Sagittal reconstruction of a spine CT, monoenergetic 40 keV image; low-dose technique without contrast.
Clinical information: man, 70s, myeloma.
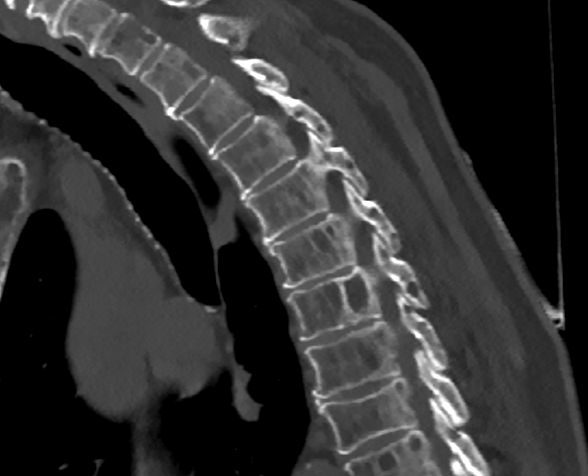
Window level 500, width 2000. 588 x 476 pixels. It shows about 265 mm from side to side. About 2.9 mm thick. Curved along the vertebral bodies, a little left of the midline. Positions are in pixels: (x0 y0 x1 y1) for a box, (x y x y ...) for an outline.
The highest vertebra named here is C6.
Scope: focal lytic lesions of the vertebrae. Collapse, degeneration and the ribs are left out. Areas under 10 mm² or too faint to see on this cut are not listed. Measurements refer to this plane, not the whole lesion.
Vertebrae in view: C6 to T11.
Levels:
C6: (27 0 69 37)
C7: (62 0 115 54)
T1: (100 0 207 74)
T2: (140 14 247 116)
T3: (179 59 288 153)
T4: (214 85 332 198)
T5: (245 132 367 241)
T6: (270 181 399 287)
T7: (287 236 427 338)
T8: (305 296 447 397)
T9: (318 352 469 453)
T10: (344 401 488 475)
T11: (452 460 466 475)
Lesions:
0.7 x 0.5 cm lytic lesion, at (112 31 125 44).
0.5 x 0.4 cm lytic lesion, at (155 63 163 73).
0.8 x 0.4 cm lytic lesion, at (183 63 197 77).
1.6 x 0.7 cm lytic lesion, outline (197 110 202 111 202 118 208 122 215 131 215 136 212 140 208 140 200 130 198 124 190 120 190 117 193 115 192 112).
1.9 x 1.1 cm lytic lesion, outline (242 145 247 146 247 149 243 152 239 164 249 164 252 168 253 173 249 180 249 185 242 183 242 178 236 170 238 168 237 163 225 156 227 150 234 146).
0.6 x 0.5 cm lytic lesion, at (257 134 267 146).
0.8 x 0.4 cm lytic lesion, in 2 parts (size of the first), (296 192 307 206) and (270 207 277 217).
1.4 x 1.0 cm lytic lesion, in 2 parts (size of the first), outline (328 226 332 228 332 235 329 236 328 239 330 241 330 247 334 251 325 252 320 256 318 253 321 250 311 236 316 229 325 234) and outline (283 253 286 253 290 257 299 256 304 262 306 267 302 272 297 274 297 280 292 280 289 273 289 266).
1.7 x 1.1 cm lytic lesion, in 3 parts (size of the first), outline (331 284 334 284 338 288 338 298 342 303 338 312 338 317 334 322 323 317 320 303 316 298 317 294 324 292 325 286), outline (357 275 364 284 367 293 367 303 355 311 348 304 348 294 344 284) and outline (301 296 306 299 308 312 317 320 314 331 310 331 307 324 303 321 305 315 298 306 298 300).
0.7 x 0.4 cm lytic lesion, at (409 282 417 296).
0.8 x 0.6 cm lytic lesion, in 2 parts (size of the first), (324 372 338 387) and (326 353 336 364).
1.4 x 0.8 cm lytic lesion, outline (359 342 366 346 371 342 375 345 374 353 377 354 380 359 378 367 373 369 363 365 363 360 357 349 357 344).
2.5 x 1.7 cm lytic lesion, outline (368 407 375 407 382 426 377 429 364 431 360 435 354 434 352 436 353 441 348 445 344 445 339 433 339 424 333 418 330 409 337 410 342 414 351 415 356 422 360 422 361 418 366 415).
Partly shown lytic lesion, in 2 parts, (353 463 373 475) and (378 454 395 469).
0.6 x 0.4 cm lytic lesion, at (411 438 420 451).